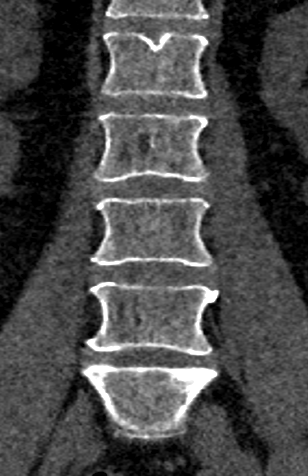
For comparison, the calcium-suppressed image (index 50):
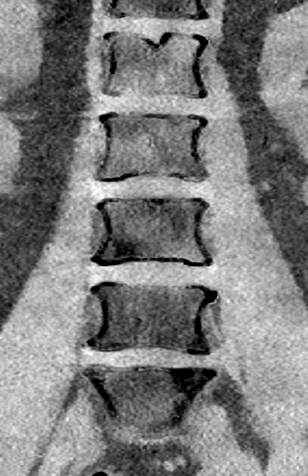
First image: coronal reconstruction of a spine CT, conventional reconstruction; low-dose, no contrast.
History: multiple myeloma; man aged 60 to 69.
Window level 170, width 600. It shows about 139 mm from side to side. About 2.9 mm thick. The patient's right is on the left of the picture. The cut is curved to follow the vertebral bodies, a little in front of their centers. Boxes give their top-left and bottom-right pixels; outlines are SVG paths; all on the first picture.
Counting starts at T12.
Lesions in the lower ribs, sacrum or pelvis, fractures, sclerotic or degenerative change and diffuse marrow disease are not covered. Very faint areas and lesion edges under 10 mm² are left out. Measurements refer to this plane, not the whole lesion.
The image shows T12 to L5.
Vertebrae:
T12: x1=106 y1=0 x2=207 y2=19; L1: x1=101 y1=32 x2=207 y2=97; L2: x1=93 y1=113 x2=207 y2=180; L3: x1=91 y1=198 x2=211 y2=265; L4: x1=86 y1=283 x2=218 y2=354; L5: x1=84 y1=345 x2=215 y2=437
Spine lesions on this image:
Focal osteolytic lesion, 9 by 6 mm, at x1=138 y1=134 x2=150 y2=153.
Total: one focal osteolytic lesion.